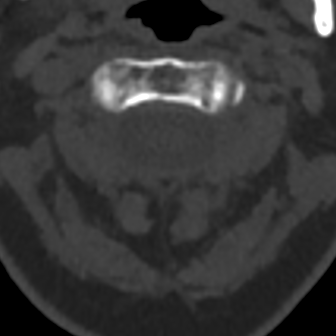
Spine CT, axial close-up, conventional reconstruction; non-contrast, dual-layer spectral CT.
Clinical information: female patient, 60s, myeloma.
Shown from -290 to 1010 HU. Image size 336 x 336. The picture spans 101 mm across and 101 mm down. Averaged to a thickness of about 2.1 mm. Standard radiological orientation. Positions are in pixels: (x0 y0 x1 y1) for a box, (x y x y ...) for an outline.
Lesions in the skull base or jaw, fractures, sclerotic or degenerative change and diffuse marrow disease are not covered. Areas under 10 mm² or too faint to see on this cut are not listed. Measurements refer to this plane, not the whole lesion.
Level: C2.
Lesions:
Osteolytic lesion, 1.0 x 0.8 cm, outline (165 65 184 72 181 79 172 82 174 92 161 92 151 78 154 69); attenuation near 60 HU.
In all, one osteolytic lesion on this image.